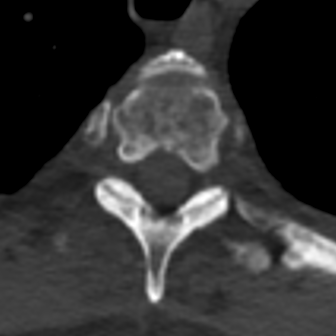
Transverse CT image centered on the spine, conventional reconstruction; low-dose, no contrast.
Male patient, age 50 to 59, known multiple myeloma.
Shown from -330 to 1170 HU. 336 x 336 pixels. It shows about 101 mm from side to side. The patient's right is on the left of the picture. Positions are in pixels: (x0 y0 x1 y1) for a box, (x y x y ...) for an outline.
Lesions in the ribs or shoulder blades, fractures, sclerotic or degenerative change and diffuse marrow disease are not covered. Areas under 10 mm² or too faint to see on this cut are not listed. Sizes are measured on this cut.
The slice lies in the thoracic spine.
The slice cuts parts of T2, T3 and T4.
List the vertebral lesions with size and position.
| Label | Size on this cut | Position |
|---|---|---|
| lytic lesion | 12 mm | seen as 2 separate areas, of which the first was measured, outline (197 96 207 98 206 133 202 132 199 124 180 126 181 122 195 120 189 105 193 97) and (139 112 153 134) |